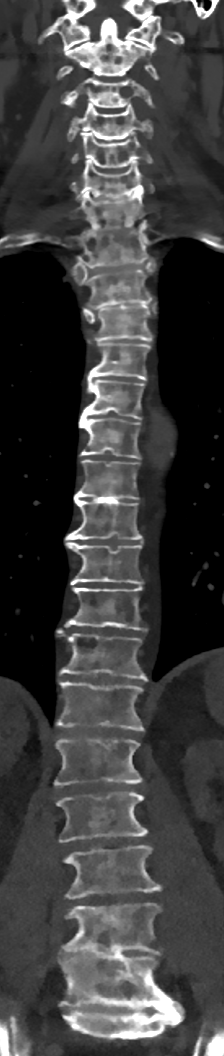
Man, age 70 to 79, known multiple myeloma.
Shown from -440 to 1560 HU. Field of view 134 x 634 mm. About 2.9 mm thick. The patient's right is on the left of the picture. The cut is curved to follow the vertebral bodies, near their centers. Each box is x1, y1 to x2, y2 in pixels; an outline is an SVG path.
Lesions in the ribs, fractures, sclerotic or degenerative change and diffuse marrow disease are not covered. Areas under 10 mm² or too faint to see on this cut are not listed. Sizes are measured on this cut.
Coronal reconstruction of a spine CT, monoenergetic 40 keV image; non-contrast, dual-layer spectral CT.
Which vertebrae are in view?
Vertebrae in view: C1 to L5.
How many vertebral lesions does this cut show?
25 lytic lesions.
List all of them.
5 mm lytic lesion, in 3 parts (size of the first), x1=100 y1=55 x2=108 y2=61, x1=115 y1=57 x2=120 y2=63 and x1=106 y1=44 x2=111 y2=50.
11 mm lytic lesion, at x1=85 y1=84 x2=102 y2=92.
8 mm lytic lesion, at x1=119 y1=86 x2=131 y2=97.
8 mm lytic lesion, at x1=92 y1=117 x2=105 y2=125.
6 mm lytic lesion, at x1=116 y1=117 x2=124 y2=124.
12 mm lytic lesion, in 3 parts (size of the first), x1=109 y1=147 x2=128 y2=161, x1=96 y1=148 x2=104 y2=164 and x1=129 y1=143 x2=134 y2=150.
4 mm lytic lesion, at x1=89 y1=172 x2=95 y2=176.
5 mm lytic lesion, at x1=95 y1=207 x2=100 y2=214.
6 mm lytic lesion, at x1=100 y1=219 x2=105 y2=227.
12 mm lytic lesion, at x1=87 y1=238 x2=97 y2=257.
14 mm lytic lesion, in 2 parts (size of the first), x1=117 y1=236 x2=139 y2=247 and x1=103 y1=236 x2=108 y2=244.
9 mm lytic lesion, at x1=109 y1=347 x2=118 y2=360.
11 mm lytic lesion, at x1=137 y1=354 x2=143 y2=372.
8 mm lytic lesion, at x1=126 y1=402 x2=135 y2=412.
16 mm lytic lesion, at x1=121 y1=428 x2=133 y2=453.
5 mm lytic lesion, at x1=123 y1=485 x2=130 y2=490.
6 mm lytic lesion, in 2 parts (size of the first), x1=102 y1=522 x2=110 y2=530 and x1=97 y1=506 x2=102 y2=512.
7 mm lytic lesion, at x1=90 y1=595 x2=96 y2=606.
17 mm lytic lesion, at x1=115 y1=594 x2=133 y2=621.
12 mm lytic lesion, at x1=77 y1=638 x2=96 y2=648.
5 mm lytic lesion, at x1=110 y1=820 x2=117 y2=824.
9 mm lytic lesion, at x1=84 y1=922 x2=92 y2=935.
10 mm lytic lesion, at x1=97 y1=931 x2=110 y2=946.
4 mm lytic lesion, at x1=68 y1=996 x2=74 y2=1002.
12 mm lytic lesion, at x1=120 y1=981 x2=136 y2=999.